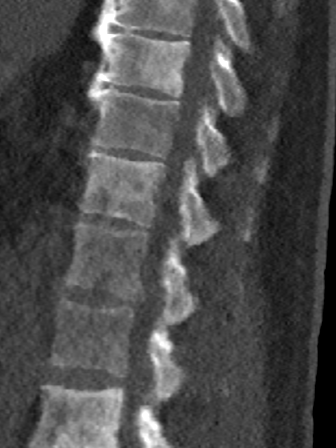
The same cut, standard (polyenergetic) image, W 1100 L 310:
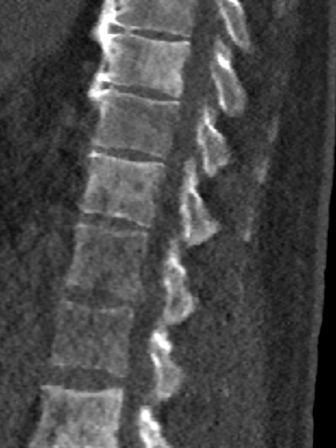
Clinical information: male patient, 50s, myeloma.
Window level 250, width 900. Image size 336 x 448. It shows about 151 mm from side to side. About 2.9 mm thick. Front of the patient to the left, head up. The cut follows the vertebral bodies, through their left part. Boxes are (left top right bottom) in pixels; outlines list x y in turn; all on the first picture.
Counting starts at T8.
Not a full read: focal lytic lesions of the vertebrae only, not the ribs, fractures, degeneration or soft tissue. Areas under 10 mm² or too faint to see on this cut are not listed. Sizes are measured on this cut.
First image: spine CT, sagittal reformat, 80 keV virtual monoenergetic image; unenhanced low-dose dual-energy scan.
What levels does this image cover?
The image shows T8 to L2.
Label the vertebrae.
T8: (98 0 250 46); T9: (90 30 273 135); T10: (92 88 228 175); T11: (79 152 215 244); T12: (66 223 195 324); L1: (51 300 182 401); L2: (29 386 170 447)
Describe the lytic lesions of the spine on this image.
8 by 6 mm osteolytic lesion, at (128 43 140 58).
4 by 3 mm osteolytic lesion, at (135 183 143 190).
9 by 5 mm osteolytic lesion, at (94 273 111 287).
10 by 7 mm osteolytic lesion, in 2 parts (size of the first), (51 403 67 424) and (47 427 54 443).